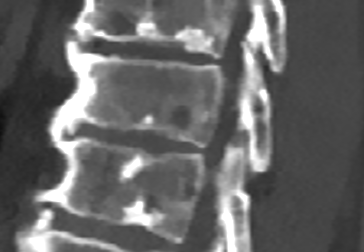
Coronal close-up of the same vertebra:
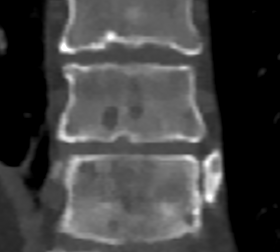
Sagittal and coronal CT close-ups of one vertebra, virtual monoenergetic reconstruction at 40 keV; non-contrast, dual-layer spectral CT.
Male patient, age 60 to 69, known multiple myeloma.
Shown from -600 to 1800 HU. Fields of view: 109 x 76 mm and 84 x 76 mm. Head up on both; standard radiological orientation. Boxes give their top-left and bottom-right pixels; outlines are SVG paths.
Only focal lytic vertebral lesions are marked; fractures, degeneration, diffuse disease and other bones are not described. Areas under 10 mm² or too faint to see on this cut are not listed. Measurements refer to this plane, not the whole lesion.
Region: thoracic spine.
Centered on T10. Also in view: T9, T11 and T12.
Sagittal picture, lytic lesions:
Focal lytic lesion, 8 x 6 mm, at x1=110 y1=12 x2=135 y2=33. Focal lytic lesion, 7 x 6 mm, at x1=169 y1=106 x2=190 y2=128.
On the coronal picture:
7 x 5 mm focal lytic lesion, at x1=101 y1=107 x2=117 y2=129. Focal lytic lesion, 5 x 4 mm, at x1=79 y1=163 x2=95 y2=175.
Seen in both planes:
Sagittal x1=169 y1=106 x2=190 y2=128 matches coronal x1=101 y1=107 x2=117 y2=129; AP 6 mm, transverse 5 mm, craniocaudal 7 mm.